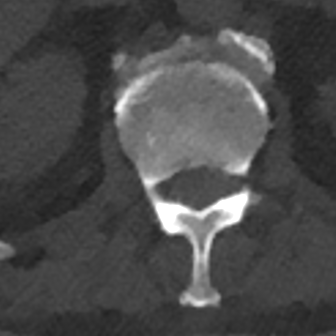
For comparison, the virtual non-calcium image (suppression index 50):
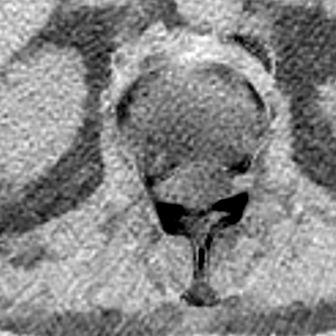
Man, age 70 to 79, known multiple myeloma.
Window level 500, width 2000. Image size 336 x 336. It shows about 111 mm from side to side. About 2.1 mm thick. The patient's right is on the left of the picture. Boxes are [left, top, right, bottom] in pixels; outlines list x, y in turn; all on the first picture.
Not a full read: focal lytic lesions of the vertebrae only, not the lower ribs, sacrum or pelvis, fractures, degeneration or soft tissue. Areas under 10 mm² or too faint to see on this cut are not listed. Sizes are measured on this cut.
Top picture: transverse CT image centered on the spine, 40 keV virtual monoenergetic image; low-dose technique without contrast.
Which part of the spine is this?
Region: lumbar spine.
Vertebra: [114, 39, 269, 306].
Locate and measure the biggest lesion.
No lytic lesion was outlined on this cut.